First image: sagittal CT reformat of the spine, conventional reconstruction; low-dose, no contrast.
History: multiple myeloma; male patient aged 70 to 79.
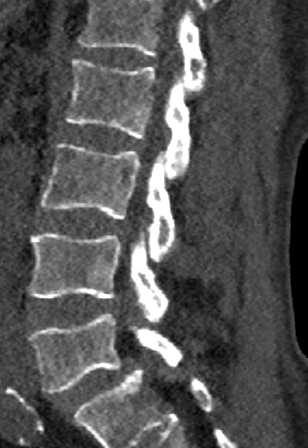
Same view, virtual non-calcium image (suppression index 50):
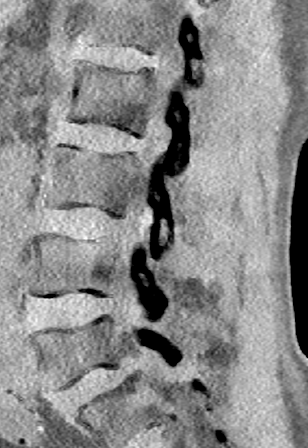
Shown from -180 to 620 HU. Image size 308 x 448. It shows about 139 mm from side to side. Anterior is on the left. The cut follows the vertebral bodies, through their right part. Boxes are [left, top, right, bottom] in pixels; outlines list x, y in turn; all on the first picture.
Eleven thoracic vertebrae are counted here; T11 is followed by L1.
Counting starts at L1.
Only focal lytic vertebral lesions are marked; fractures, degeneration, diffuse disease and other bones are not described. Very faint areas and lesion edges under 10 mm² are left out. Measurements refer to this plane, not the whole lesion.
Levels shown: L1 to L5.
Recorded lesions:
No lytic lesion was outlined on this cut.